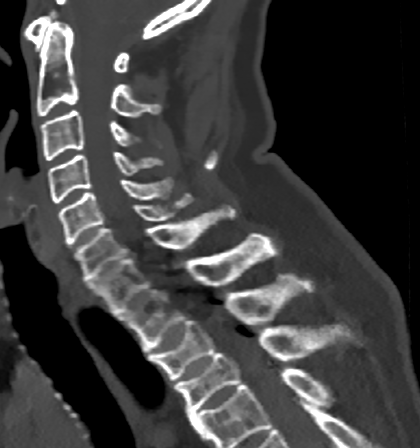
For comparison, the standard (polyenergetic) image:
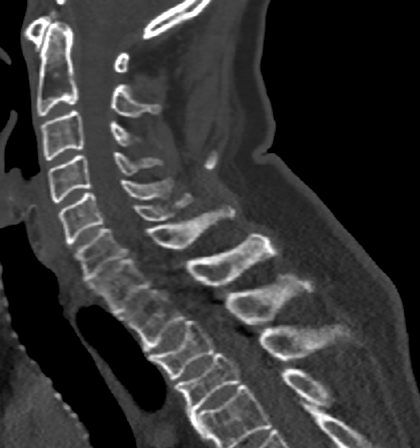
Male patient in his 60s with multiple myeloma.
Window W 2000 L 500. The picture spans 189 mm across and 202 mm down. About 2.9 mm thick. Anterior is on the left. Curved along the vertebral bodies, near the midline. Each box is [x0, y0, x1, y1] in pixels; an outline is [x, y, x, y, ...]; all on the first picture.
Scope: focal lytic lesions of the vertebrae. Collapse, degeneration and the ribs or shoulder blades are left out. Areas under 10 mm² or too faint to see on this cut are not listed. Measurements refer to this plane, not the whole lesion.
Top picture: sagittal CT reformat of the spine, 40 keV virtual monoenergetic image; low-dose technique without contrast.
Levels shown: C1 to T5.
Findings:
Focal lytic lesion, 19 x 12 mm, at [42, 63, 69, 99]. Focal lytic lesion, 11 x 3 mm, at [71, 117, 78, 141]. 7 x 3 mm focal lytic lesion, at [118, 285, 125, 298]. 7 x 5 mm focal lytic lesion, at [144, 301, 156, 313]. 6 x 4 mm focal lytic lesion, at [164, 304, 173, 316]. Focal lytic lesion, 5 x 3 mm, at [170, 360, 180, 367]. 6 x 4 mm focal lytic lesion, at [190, 389, 199, 400]. Focal lytic lesion, 7 x 6 mm, at [216, 360, 230, 375]. Focal lytic lesion, 12 x 9 mm, at [209, 411, 228, 438]. Focal lytic lesion, 8 x 5 mm, at [242, 402, 258, 414].
Summary: ten focal lytic lesions. Largest: 19 x 12 mm.